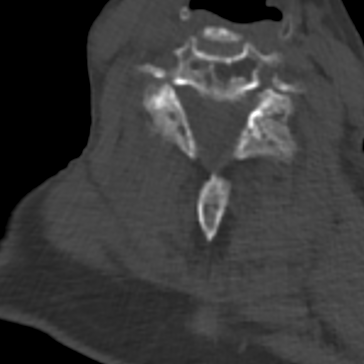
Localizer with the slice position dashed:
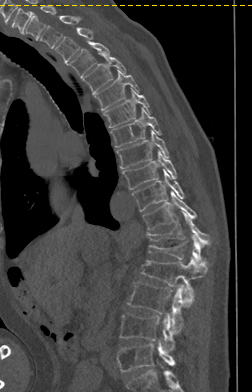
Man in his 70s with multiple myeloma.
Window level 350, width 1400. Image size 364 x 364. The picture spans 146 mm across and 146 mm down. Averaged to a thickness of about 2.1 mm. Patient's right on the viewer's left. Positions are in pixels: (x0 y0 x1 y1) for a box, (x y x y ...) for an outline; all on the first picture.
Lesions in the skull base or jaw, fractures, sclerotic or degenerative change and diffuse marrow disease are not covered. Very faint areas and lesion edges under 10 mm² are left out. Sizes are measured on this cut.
First image: transverse CT image centered on the spine, conventional reconstruction; non-contrast, dual-layer spectral CT.
Levels in the slice: C4, C5, C6 and C7.
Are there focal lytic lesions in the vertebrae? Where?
Osteolytic lesion, 18 x 9 mm, outline (244 58 251 58 257 64 248 79 243 76 233 76 227 81 222 81 217 76 214 70 215 63 229 65).
Total: one osteolytic lesion.